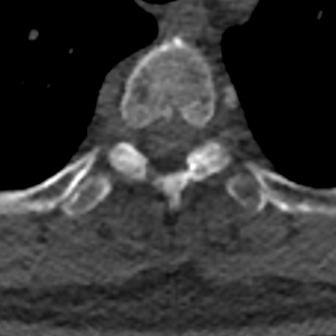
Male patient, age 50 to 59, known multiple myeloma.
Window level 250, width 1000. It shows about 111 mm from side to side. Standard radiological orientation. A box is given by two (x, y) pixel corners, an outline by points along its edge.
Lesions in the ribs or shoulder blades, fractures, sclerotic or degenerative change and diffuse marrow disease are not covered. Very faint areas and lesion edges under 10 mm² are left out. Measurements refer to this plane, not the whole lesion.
Transverse CT image centered on the spine, conventional reconstruction; low-dose, no contrast.
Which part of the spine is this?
Region: thoracic spine.
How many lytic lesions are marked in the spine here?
One focal lytic lesion.
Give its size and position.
5 by 4 mm focal lytic lesion, at (135, 87)-(148, 100).